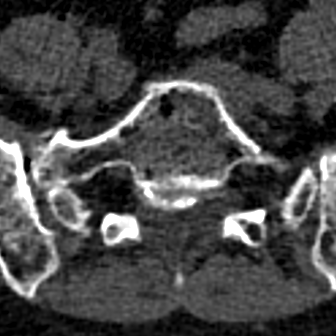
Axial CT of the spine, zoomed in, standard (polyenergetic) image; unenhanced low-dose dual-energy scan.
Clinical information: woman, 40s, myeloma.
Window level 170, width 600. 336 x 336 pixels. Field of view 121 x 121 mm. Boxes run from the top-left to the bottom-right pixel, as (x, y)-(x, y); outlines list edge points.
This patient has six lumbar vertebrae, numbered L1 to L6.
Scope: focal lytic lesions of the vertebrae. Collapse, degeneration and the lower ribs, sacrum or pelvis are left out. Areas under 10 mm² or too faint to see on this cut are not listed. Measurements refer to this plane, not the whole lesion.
Lumbar spine.
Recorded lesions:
16 by 6 mm focal osteolytic lesion, outline (91, 151) (101, 151) (104, 155) (112, 154) (112, 156) (103, 161) (96, 161) (85, 171) (74, 171) (71, 166) (79, 163). 7 by 4 mm focal osteolytic lesion, at (120, 126)-(138, 138). 11 by 7 mm focal osteolytic lesion, outline (172, 89) (177, 90) (184, 97) (176, 98) (173, 101) (170, 114) (164, 117) (159, 112) (161, 97). Focal osteolytic lesion, 6 by 5 mm, at (226, 146)-(240, 160).
Total: four focal osteolytic lesions. The largest measures 16 by 6 mm.